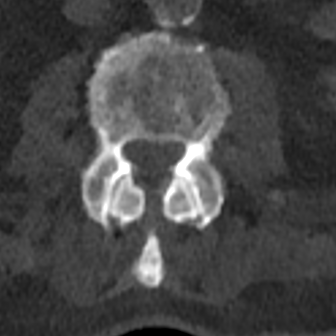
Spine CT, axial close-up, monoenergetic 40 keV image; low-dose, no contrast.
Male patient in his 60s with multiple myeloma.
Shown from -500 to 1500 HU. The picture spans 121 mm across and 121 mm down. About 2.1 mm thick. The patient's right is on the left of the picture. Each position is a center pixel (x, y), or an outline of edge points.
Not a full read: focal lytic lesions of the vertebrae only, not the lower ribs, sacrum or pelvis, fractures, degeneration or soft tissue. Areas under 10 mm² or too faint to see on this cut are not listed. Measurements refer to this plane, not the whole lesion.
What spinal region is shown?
Lumbar spine.
Levels in the slice: L2 and L3.
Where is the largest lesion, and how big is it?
- Lytic lesion, 28 by 19 mm, seen as 2 separate areas, of which the first was measured, outline (150, 53) (163, 62) (160, 73) (157, 68) (150, 72) (150, 77) (158, 84) (155, 91) (158, 116) (150, 120) (151, 129) (144, 120) (140, 120) (129, 94) (123, 98) (121, 104) (118, 103) (114, 107) (107, 104) (113, 79) (119, 75) (122, 80) (124, 74) (132, 74) and outline (183, 53) (186, 61) (189, 55) (198, 53) (198, 65) (203, 71) (208, 85) (212, 78) (214, 102) (203, 117) (202, 108) (199, 107) (196, 125) (188, 110) (188, 94) (178, 93) (178, 77) (183, 63) (180, 56).